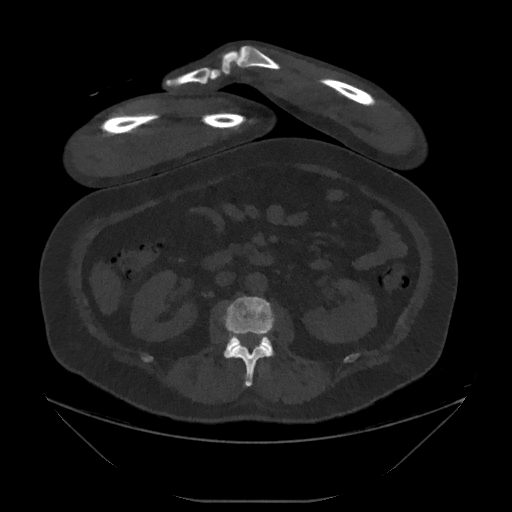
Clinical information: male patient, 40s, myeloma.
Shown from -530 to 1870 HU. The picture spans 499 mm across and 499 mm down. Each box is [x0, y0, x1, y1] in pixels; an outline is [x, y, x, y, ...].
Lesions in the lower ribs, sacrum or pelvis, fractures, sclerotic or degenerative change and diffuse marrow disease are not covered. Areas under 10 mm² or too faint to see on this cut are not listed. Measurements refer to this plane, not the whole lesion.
CT, axial slice, full field of view, 40 keV virtual monoenergetic image; unenhanced low-dose dual-energy scan.
Region: lumbar spine.
Levels in the slice: L2 and L3.
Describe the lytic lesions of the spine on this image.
No focal lytic lesion is marked on this image.